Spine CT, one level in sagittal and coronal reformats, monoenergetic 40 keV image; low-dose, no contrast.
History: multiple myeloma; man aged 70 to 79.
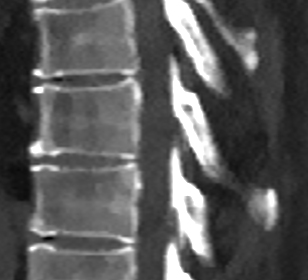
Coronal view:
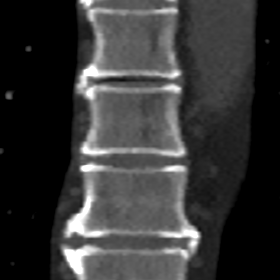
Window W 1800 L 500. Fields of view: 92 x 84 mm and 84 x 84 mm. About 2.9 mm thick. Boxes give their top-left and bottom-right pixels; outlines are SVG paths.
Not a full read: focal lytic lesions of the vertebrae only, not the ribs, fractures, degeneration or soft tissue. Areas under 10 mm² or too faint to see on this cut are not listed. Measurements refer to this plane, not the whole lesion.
Thoracic spine.
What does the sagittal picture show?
Focal osteolytic lesion, 8 by 4 mm, at x1=50 y1=22 x2=68 y2=48. 7 by 6 mm focal osteolytic lesion, at x1=53 y1=93 x2=71 y2=114.
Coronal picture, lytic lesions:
Focal osteolytic lesion, 7 by 2 mm, at x1=149 y1=28 x2=157 y2=50. Focal osteolytic lesion, 8 by 6 mm, at x1=139 y1=94 x2=163 y2=116.
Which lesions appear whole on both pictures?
Sagittal x1=50 y1=22 x2=68 y2=48 matches coronal x1=149 y1=28 x2=157 y2=50; AP 6 mm, transverse 2 mm, craniocaudal 8 mm.
Sagittal x1=53 y1=93 x2=71 y2=114 matches coronal x1=139 y1=94 x2=163 y2=116; AP 6 mm, transverse 7 mm, craniocaudal 7 mm.